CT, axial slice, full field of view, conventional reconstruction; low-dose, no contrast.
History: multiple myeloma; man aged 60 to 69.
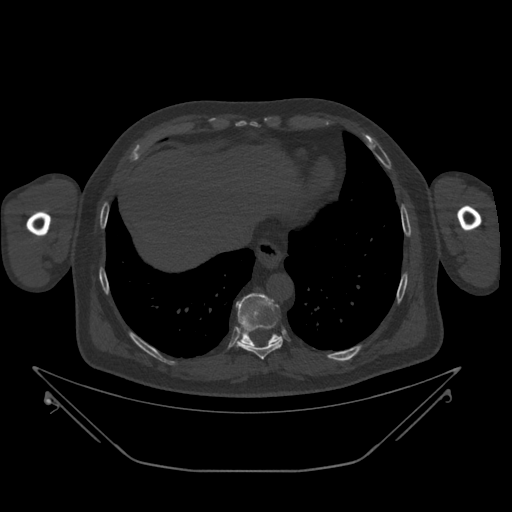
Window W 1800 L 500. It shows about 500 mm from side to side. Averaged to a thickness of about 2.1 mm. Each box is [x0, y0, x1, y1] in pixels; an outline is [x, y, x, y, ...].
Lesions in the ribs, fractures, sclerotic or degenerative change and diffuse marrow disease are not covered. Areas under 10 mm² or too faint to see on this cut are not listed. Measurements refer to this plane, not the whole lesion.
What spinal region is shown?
Thoracic spine.
The slice cuts parts of T9 and T10.
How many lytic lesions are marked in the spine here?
No lytic lesion is recorded on this cut.